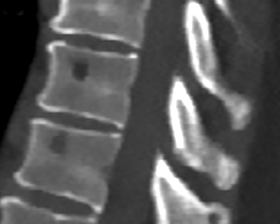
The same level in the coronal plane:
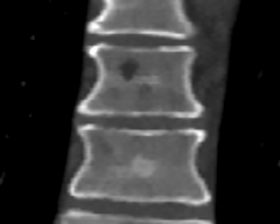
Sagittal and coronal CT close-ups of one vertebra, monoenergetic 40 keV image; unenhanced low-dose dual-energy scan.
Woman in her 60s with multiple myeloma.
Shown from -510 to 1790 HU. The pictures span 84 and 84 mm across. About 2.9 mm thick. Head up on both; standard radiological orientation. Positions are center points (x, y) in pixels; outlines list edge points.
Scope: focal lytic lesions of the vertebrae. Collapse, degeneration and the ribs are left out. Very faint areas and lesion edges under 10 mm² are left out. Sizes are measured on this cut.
Region: thoracic spine.
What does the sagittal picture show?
- 0.7 x 0.5 cm lytic lesion, at center (79, 68).
- 0.6 x 0.4 cm lytic lesion, at center (57, 143).
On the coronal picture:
0.7 x 0.6 cm lytic lesion, at center (128, 69).
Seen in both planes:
The lesion at center (79, 68) (sagittal) is the one at center (128, 69) (coronal): 5 mm front to back, 7 mm side to side, 7 mm tall.